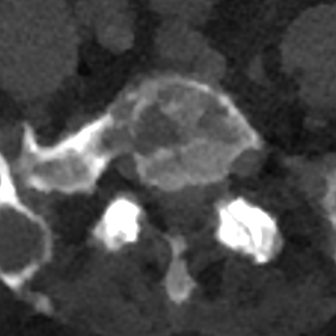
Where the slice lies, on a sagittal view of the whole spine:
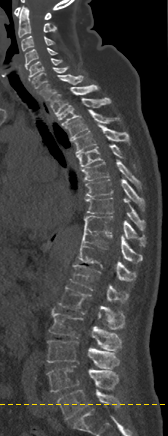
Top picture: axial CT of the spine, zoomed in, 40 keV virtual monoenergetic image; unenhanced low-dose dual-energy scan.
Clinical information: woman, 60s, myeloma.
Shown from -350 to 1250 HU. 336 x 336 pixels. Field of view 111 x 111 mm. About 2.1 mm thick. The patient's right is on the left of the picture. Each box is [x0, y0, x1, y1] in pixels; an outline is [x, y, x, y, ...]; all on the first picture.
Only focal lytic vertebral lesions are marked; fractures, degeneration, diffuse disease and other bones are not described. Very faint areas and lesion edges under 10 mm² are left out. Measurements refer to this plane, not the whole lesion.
The slice passes through L5.
L5 lies at [24, 76, 257, 300].
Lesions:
26 x 16 mm focal lytic lesion, outline [155, 103, 159, 103, 160, 110, 177, 124, 175, 130, 180, 136, 180, 142, 172, 146, 156, 146, 145, 155, 134, 151, 126, 140, 114, 143, 108, 148, 102, 142, 109, 129, 125, 126, 134, 135, 140, 115, 148, 105].
10 x 8 mm focal lytic lesion, outline [210, 105, 224, 109, 223, 113, 214, 117, 219, 131, 217, 134, 211, 128, 200, 128, 197, 125, 200, 117].